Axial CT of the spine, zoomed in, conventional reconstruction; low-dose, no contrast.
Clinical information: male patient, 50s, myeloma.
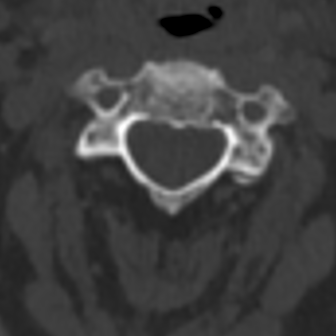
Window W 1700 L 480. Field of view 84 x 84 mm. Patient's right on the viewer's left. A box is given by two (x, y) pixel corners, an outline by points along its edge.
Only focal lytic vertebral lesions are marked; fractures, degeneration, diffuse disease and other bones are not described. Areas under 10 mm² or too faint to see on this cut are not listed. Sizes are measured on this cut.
Cervical spine.
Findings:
| Finding | Size | Location |
|---|---|---|
| focal lytic lesion | 0.8 x 0.5 cm | (217, 93)-(235, 123) |